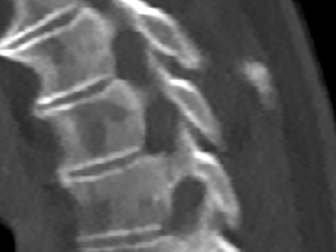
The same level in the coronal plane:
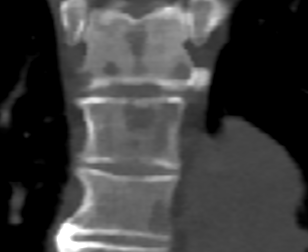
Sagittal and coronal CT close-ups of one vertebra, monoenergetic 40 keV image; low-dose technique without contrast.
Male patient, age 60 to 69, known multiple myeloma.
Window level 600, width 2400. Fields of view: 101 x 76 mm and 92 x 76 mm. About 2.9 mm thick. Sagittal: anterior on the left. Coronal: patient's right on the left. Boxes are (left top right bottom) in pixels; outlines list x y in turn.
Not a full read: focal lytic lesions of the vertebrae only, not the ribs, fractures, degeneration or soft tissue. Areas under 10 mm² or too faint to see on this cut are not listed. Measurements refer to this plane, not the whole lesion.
Region: thoracic spine.
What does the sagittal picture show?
| Finding | Size | Location |
|---|---|---|
| focal osteolytic lesion | 5 x 4 mm | (30 7 46 20) |
| focal osteolytic lesion | 10 x 6 mm | (44 38 72 67) |
| focal osteolytic lesion | 12 x 8 mm | (77 122 106 154) |
| focal osteolytic lesion | 9 x 5 mm | (99 102 125 121) |
| focal osteolytic lesion | 12 x 8 mm | (84 194 111 232) |
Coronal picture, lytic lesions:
| Finding | Size | Location |
|---|---|---|
| focal osteolytic lesion | 5 x 4 mm | (103 62 118 74) |
| focal osteolytic lesion | 9 x 6 mm | (126 30 147 60) |
| focal osteolytic lesion | 5 x 5 mm | (173 62 190 78) |
| focal osteolytic lesion | 17 x 14 mm | outline (168 103 176 106 177 118 167 123 164 132 166 146 162 151 156 152 158 147 155 143 155 127 164 120 164 116 156 116 146 128 130 128 126 124 124 111 126 106 131 105 139 109 151 108 157 113) |
| focal osteolytic lesion | 9 x 6 mm | (148 202 167 232) |
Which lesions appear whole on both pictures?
Sagittal (77 122 106 154) matches coronal (124 103 177 152); AP 9 mm, transverse 16 mm, craniocaudal 15 mm.
Sagittal (84 194 111 232) matches coronal (148 202 167 232); AP 8 mm, transverse 6 mm, craniocaudal 12 mm.